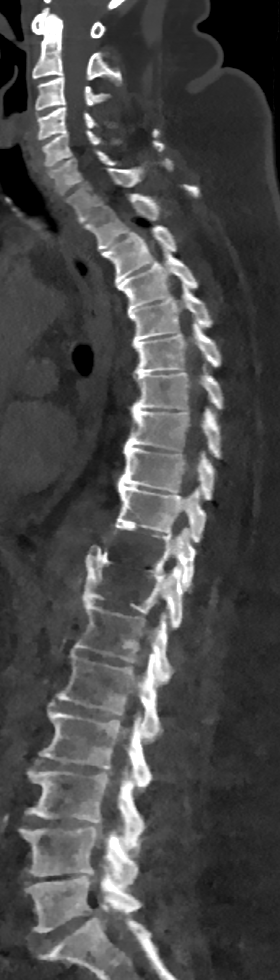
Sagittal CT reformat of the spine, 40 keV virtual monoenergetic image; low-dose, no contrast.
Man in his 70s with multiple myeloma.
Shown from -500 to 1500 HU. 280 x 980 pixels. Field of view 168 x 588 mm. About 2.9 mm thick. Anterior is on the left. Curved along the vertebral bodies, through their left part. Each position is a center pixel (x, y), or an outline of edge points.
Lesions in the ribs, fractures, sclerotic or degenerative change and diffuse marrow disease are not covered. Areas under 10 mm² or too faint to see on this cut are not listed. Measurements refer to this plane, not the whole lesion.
Vertebrae in view: C1 to L5.
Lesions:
Focal osteolytic lesion, 10 x 7 mm, at center (164, 388). Focal osteolytic lesion, 45 x 33 mm, outline (122, 531) (163, 540) (161, 555) (145, 562) (150, 568) (143, 575) (152, 587) (139, 591) (138, 604) (119, 599) (122, 594) (120, 589) (112, 585) (110, 578) (102, 575) (103, 568) (113, 563) (109, 559) (109, 548). 5 x 4 mm focal osteolytic lesion, at center (98, 621). 9 x 4 mm focal osteolytic lesion, at center (101, 636). 6 x 3 mm focal osteolytic lesion, at center (66, 786). 8 x 7 mm focal osteolytic lesion, at center (45, 840).
In all, six focal osteolytic lesions on this image. The largest measures 45 x 33 mm.